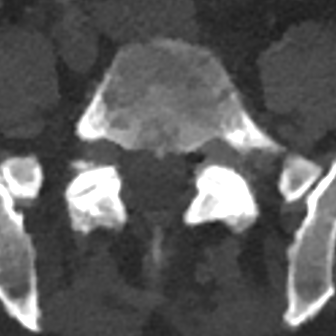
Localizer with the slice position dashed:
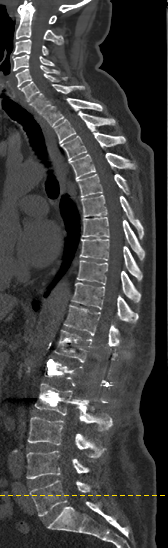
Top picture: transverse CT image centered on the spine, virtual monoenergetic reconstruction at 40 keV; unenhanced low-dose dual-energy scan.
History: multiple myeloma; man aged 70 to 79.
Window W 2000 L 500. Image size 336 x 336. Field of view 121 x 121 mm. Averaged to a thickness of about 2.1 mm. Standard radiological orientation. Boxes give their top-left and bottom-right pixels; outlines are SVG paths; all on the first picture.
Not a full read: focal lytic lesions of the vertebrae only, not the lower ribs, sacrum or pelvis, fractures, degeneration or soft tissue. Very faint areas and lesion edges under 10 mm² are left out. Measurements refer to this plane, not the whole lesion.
Level: L5.
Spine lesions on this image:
No lytic lesion was outlined on this cut.